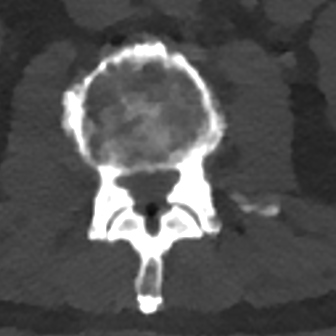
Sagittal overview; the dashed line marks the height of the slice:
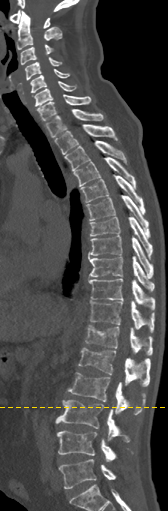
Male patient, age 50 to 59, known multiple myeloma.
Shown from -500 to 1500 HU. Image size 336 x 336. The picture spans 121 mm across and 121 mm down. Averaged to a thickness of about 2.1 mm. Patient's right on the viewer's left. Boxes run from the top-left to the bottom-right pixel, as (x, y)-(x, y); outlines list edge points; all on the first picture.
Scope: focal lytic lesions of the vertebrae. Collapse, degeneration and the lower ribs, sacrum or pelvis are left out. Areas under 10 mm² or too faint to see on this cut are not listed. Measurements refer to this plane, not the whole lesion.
Top picture: axial CT of the spine, zoomed in, virtual monoenergetic reconstruction at 40 keV; low-dose technique without contrast.
Levels in the slice: L2 and L3.
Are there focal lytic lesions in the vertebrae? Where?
- Focal lytic lesion, 44 x 26 mm, seen as 3 separate areas, of which the first was measured, outline (123, 63) (133, 70) (141, 70) (146, 63) (160, 63) (162, 70) (179, 70) (192, 82) (205, 113) (195, 127) (194, 138) (184, 141) (178, 125) (161, 119) (168, 105) (184, 108) (191, 115) (196, 113) (196, 106) (187, 104) (180, 95) (178, 80) (168, 88) (165, 101) (149, 101) (144, 91) (124, 91) (118, 80) (116, 101) (102, 109) (101, 124) (88, 117) (86, 102) (90, 85) (99, 76) (106, 76) (110, 65) (120, 70), (118, 123)-(129, 133) and (130, 151)-(142, 159).
- Focal lytic lesion, 8 x 4 mm, at (90, 134)-(102, 156).